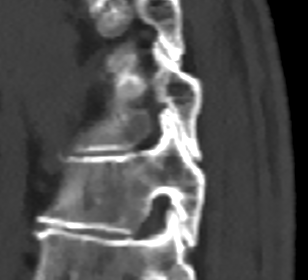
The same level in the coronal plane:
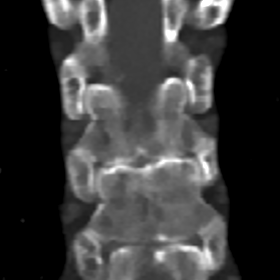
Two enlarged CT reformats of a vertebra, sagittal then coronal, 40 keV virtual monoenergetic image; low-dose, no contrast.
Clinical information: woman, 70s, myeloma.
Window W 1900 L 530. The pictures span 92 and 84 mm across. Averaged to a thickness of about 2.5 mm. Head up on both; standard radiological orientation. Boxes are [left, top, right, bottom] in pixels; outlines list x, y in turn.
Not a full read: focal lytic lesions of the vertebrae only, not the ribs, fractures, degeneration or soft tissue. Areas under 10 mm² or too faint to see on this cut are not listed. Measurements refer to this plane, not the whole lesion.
The pictures show the thoracic spine.
Centered on T7. Also in view: T6, T8 and T9.
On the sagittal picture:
| Finding | Size | Location |
|---|---|---|
| focal osteolytic lesion | 8 x 5 mm | [122, 117, 143, 139] |
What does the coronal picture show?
| Finding | Size | Location |
|---|---|---|
| focal osteolytic lesion | 8 x 4 mm | [94, 120, 111, 145] |
| focal osteolytic lesion | 7 x 3 mm | [181, 123, 191, 145] |
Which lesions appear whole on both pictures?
The lesion at [122, 117, 143, 139] (sagittal) is the one at [181, 123, 191, 145] (coronal): 6 mm front to back, 3 mm side to side, 7 mm tall.